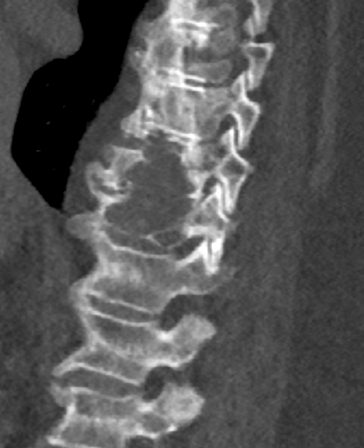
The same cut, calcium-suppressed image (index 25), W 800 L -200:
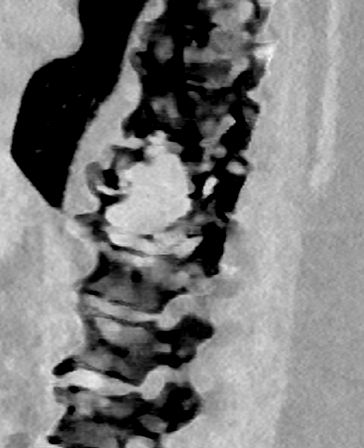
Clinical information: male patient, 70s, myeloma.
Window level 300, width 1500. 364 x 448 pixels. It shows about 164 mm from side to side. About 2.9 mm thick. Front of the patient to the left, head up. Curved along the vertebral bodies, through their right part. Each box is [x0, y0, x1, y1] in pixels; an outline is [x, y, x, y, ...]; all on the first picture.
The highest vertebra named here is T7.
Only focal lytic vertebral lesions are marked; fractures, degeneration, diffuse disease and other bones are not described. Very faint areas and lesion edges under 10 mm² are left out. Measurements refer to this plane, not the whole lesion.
First image: sagittal CT reformat of the spine, conventional reconstruction; non-contrast, dual-layer spectral CT.
Levels shown: T7 to L2.
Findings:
Focal lytic lesion, 8 by 5 mm, at [156, 45, 167, 61]. 46 by 32 mm focal lytic lesion, outline [152, 137, 173, 143, 168, 153, 178, 158, 187, 191, 183, 197, 189, 205, 184, 214, 163, 228, 143, 233, 146, 226, 143, 218, 118, 225, 108, 220, 106, 213, 131, 198, 137, 186, 125, 174, 137, 164, 148, 164, 155, 158, 147, 150, 153, 145].
In all, two focal lytic lesions on this image. The largest measures 46 by 32 mm.